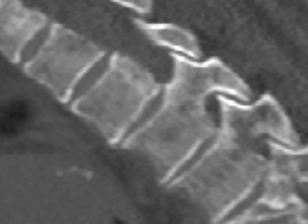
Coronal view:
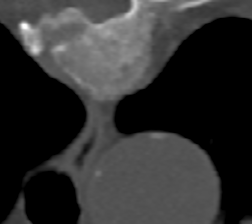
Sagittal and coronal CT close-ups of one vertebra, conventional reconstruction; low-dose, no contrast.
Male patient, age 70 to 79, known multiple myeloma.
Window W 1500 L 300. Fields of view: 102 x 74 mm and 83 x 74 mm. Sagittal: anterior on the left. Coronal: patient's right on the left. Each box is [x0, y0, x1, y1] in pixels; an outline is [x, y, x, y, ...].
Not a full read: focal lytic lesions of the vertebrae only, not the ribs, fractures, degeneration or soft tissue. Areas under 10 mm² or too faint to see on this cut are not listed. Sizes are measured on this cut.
The pictures show the thoracic spine.
The pictures are centered on T2. Also in view: T1, T3, T4, T5 and T6.
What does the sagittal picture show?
Osteolytic lesion, 6 x 5 mm, at [161, 126, 177, 141].
Osteolytic lesion, 11 x 5 mm, outline [226, 164, 232, 168, 225, 172, 224, 179, 212, 186, 206, 186, 202, 178].
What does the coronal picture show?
No lytic lesion was outlined on this cut.